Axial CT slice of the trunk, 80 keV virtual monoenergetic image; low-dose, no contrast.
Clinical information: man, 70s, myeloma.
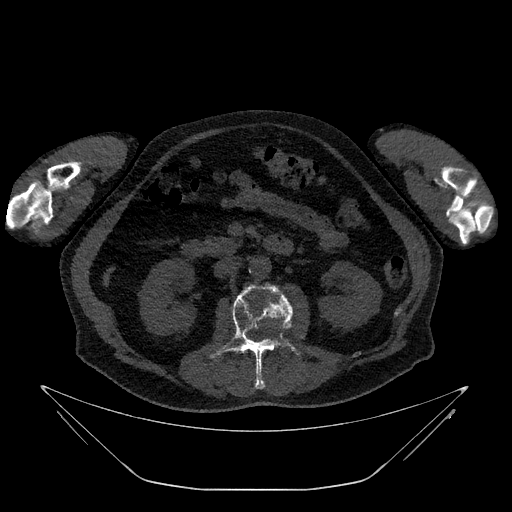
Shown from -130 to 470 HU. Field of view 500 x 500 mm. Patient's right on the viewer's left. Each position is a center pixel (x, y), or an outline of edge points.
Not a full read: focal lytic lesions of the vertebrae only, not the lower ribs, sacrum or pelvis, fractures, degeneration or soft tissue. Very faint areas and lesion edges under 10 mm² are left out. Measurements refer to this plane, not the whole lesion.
The slice lies in the lumbar spine.
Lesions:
| Label | Size on this cut | Position |
|---|---|---|
| osteolytic lesion | 23 mm | center (241, 318) |
| osteolytic lesion | 36 mm | seen as 2 separate areas, of which the first was measured, outline (252, 289) (267, 289) (271, 293) (279, 295) (278, 302) (274, 303) (270, 301) (269, 297) (265, 300) (267, 302) (267, 305) (262, 309) (262, 313) (259, 316) (253, 317) (249, 312) (249, 304) (243, 299) (243, 296) and center (270, 322) |